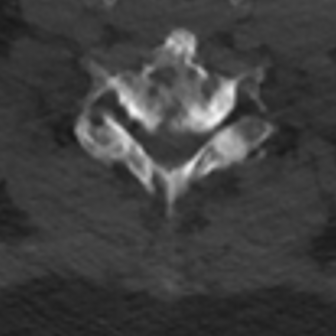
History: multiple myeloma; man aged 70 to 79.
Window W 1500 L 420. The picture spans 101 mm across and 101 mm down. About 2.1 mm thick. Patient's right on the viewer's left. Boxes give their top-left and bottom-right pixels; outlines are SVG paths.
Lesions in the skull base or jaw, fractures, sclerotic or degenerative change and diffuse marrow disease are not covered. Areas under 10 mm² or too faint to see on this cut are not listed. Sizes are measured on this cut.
Transverse CT image centered on the spine, standard (polyenergetic) image; non-contrast, dual-layer spectral CT.
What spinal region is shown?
Region: cervical spine.
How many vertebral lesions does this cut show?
Two focal lytic lesions.
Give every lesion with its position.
- Focal lytic lesion, 0.7 x 0.6 cm, at x1=152 y1=67 x2=174 y2=85.
- Focal lytic lesion, 0.6 x 0.4 cm, at x1=201 y1=80 x2=216 y2=95.